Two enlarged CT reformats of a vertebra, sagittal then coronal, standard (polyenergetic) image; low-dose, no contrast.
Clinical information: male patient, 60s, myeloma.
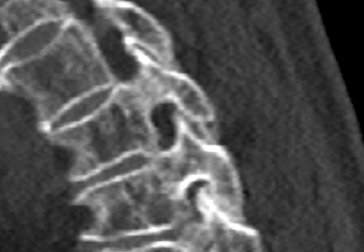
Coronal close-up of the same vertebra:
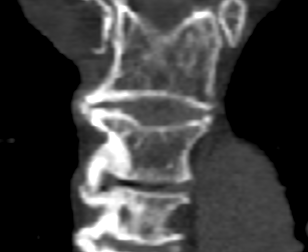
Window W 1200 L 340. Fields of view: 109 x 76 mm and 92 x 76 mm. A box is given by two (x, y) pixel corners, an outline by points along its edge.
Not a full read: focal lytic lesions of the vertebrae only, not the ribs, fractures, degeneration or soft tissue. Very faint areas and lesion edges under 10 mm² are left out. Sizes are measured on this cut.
The pictures show the thoracic spine.
The pictures are centered on T5. Neighbors in view: T3, T4, T6 and T7.
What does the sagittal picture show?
Lytic lesion, 12 mm, at (34, 55)-(62, 90); about 40 HU inside. Lytic lesion, 18 mm, outline (113, 106) (117, 106) (126, 118) (137, 114) (140, 124) (128, 128) (131, 139) (123, 150) (116, 151) (108, 160) (100, 160) (99, 154) (90, 144) (93, 138) (90, 134) (90, 124) (97, 123) (105, 131) (105, 135) (110, 137) (116, 129) (112, 118); about 50 HU inside. Lytic lesion, 10 mm, in 2 parts (size of the first), (107, 205)-(133, 230) and (126, 184)-(142, 202); about 40 HU inside. Lytic lesion, 6 mm, at (152, 208)-(170, 222).
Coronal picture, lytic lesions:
11 mm lytic lesion, at (121, 31)-(147, 64); about 70 HU inside. 5 mm lytic lesion, at (154, 72)-(166, 87). Lytic lesion, 7 mm, at (165, 46)-(179, 67). Lytic lesion, 9 mm, at (184, 75)-(205, 101). Lytic lesion, 17 mm, at (133, 136)-(183, 173); about 40 HU inside.
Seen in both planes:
The lesion at (34, 55)-(62, 90) (sagittal) is the one at (184, 75)-(205, 101) (coronal): 8 mm front to back, 6 mm side to side, 11 mm tall.
The lesion at (90, 106)-(140, 160) (sagittal) is the one at (133, 136)-(183, 173) (coronal): 15 mm front to back, 15 mm side to side, 16 mm tall.